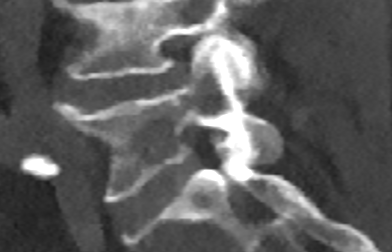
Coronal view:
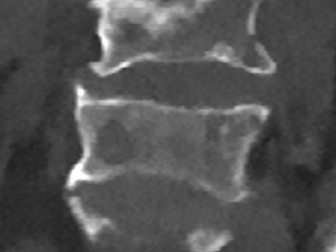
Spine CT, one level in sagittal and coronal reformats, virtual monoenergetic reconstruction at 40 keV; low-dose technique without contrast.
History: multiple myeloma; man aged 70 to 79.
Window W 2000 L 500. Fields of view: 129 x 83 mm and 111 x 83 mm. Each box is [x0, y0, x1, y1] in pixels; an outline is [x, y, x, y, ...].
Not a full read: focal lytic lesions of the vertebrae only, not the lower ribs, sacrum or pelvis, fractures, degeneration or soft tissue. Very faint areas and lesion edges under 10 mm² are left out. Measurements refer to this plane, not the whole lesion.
Region: lumbar spine.
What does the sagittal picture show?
| Finding | Size | Location |
|---|---|---|
| osteolytic lesion | 17 x 13 mm | [133, 117, 176, 163] |
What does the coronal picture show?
| Label | Size on this cut | Position |
|---|---|---|
| osteolytic lesion | 9 x 7 mm | [119, 23, 145, 43] |
| osteolytic lesion | partly shown | in 2 parts, [175, 0, 251, 43] and [242, 35, 260, 66] |
| osteolytic lesion | 15 x 12 mm | [97, 120, 133, 163] |
| osteolytic lesion | 12 x 8 mm | [205, 115, 233, 145] |
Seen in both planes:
Sagittal [133, 117, 176, 163] matches coronal [97, 120, 133, 163]; AP 14 mm, transverse 12 mm, craniocaudal 15 mm.